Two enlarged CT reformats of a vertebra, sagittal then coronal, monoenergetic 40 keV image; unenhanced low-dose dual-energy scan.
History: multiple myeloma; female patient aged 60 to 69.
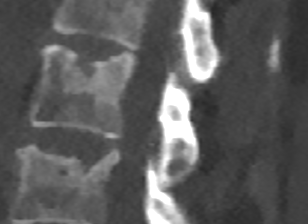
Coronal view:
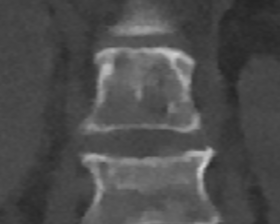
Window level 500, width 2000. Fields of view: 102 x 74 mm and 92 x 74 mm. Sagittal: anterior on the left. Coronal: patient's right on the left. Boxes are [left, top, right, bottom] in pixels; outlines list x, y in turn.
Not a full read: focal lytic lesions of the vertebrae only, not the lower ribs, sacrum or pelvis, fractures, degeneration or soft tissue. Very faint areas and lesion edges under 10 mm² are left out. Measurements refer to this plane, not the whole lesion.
Region: thoracic and lumbar spine.
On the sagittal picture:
Focal lytic lesion, 5 mm, at [78, 19, 91, 27]. 13 mm focal lytic lesion, in 2 parts (size of the first), outline [54, 89, 61, 89, 64, 103, 59, 106, 52, 120, 37, 119, 36, 114, 45, 101, 45, 97] and [51, 64, 59, 84]. 8 mm focal lytic lesion, at [35, 189, 56, 208].
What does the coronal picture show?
Focal lytic lesion, 5 mm, at [114, 56, 128, 66]. 12 mm focal lytic lesion, in 2 parts (size of the first), outline [145, 87, 154, 88, 166, 99, 167, 111, 164, 116, 154, 117, 141, 105] and [152, 65, 172, 87]. Focal lytic lesion, 6 mm, at [180, 195, 197, 206].